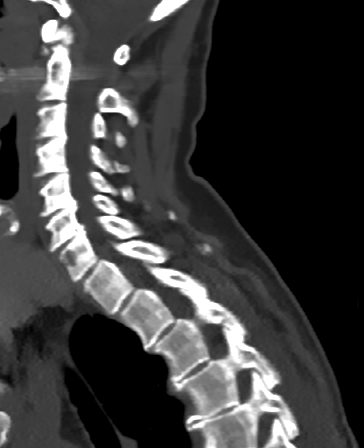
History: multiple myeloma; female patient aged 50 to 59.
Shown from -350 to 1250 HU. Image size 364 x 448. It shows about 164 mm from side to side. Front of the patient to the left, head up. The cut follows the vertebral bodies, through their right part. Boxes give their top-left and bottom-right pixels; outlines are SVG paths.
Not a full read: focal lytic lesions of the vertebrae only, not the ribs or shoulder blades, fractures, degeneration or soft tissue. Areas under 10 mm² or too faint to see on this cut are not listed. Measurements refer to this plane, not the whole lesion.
Sagittal CT reformat of the spine, virtual monoenergetic reconstruction at 40 keV; low-dose technique without contrast.
Levels shown: C1 to T6.
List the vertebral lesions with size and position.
[{"label": "osteolytic lesion", "size": "7 by 4 mm", "location": "x1=64 y1=251 x2=74 y2=265"}]